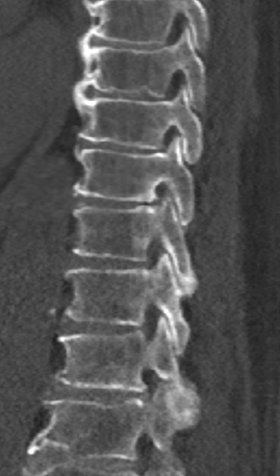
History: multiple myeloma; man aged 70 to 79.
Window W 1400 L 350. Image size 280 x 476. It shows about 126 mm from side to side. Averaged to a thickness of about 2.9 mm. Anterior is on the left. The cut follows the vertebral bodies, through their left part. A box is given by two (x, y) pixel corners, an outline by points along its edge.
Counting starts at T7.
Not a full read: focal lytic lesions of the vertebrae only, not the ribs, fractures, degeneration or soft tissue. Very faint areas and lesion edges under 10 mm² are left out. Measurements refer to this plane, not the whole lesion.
Spine CT, sagittal reformat, conventional image; unenhanced low-dose dual-energy scan.
Vertebrae in view: T7 to L3.
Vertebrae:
T7: (83, 0)-(209, 49)
T8: (77, 28)-(206, 107)
T9: (75, 88)-(202, 163)
T10: (75, 137)-(193, 224)
T11: (73, 198)-(195, 292)
T12: (65, 254)-(189, 354)
L1: (56, 318)-(198, 425)
L2: (27, 383)-(186, 475)
L3: (23, 463)-(168, 475)
Findings:
[{"label": "focal lytic lesion", "size": "13 x 10 mm", "location": "seen as 2 separate areas, of which the first was measured, outline (120, 53) (126, 54) (127, 65) (124, 70) (126, 75) (122, 78) (115, 79) (112, 77) (112, 73) (109, 66) (106, 64) (106, 61) and (138, 58)-(148, 80)"}]